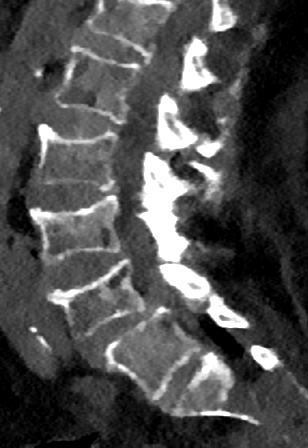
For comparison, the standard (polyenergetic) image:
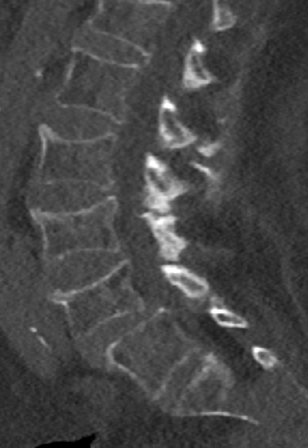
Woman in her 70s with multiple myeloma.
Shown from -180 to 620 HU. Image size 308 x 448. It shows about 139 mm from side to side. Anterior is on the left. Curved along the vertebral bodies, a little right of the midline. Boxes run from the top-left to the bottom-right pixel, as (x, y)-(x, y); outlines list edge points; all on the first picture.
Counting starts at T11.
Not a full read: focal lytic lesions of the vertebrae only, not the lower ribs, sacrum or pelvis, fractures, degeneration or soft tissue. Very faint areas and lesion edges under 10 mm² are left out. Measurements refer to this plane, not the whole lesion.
Top picture: sagittal CT reformat of the spine, monoenergetic 40 keV image; low-dose, no contrast.
Levels shown: T11 to L5.
Recorded lesions:
[{"label": "focal lytic lesion", "size": "partly visible", "location": "(104, 0)-(128, 17)"},
{"label": "focal lytic lesion", "size": "6 x 3 mm", "location": "(75, 64)-(84, 75)"},
{"label": "focal lytic lesion", "size": "9 x 4 mm", "location": "(109, 272)-(124, 288)"},
{"label": "focal lytic lesion", "size": "6 x 4 mm", "location": "(162, 321)-(171, 331)"}]